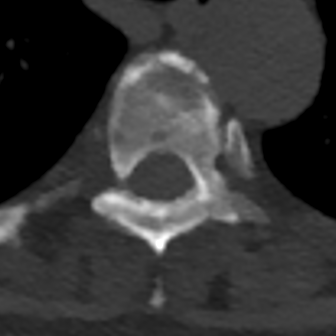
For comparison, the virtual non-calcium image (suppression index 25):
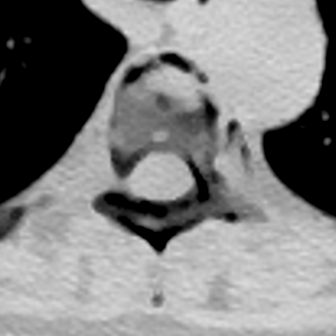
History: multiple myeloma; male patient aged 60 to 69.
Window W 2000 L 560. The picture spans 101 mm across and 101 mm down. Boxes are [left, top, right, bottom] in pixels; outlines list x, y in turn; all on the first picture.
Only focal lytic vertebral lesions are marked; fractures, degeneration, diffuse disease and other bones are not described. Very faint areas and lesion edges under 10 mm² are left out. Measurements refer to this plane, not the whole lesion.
Top picture: spine CT, axial close-up, 40 keV virtual monoenergetic image; low-dose, no contrast.
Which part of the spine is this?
Thoracic spine.
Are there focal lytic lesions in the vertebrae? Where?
No focal lytic lesion is marked on this image.